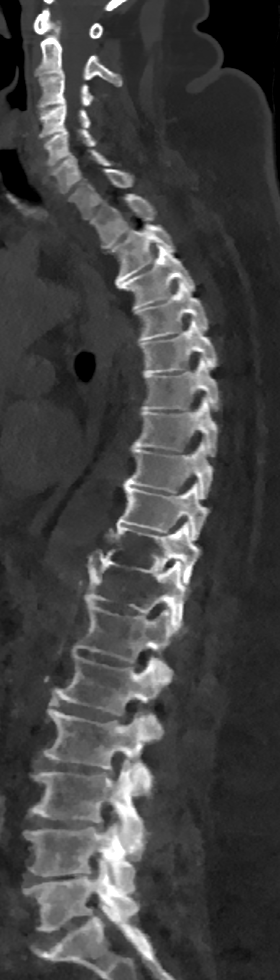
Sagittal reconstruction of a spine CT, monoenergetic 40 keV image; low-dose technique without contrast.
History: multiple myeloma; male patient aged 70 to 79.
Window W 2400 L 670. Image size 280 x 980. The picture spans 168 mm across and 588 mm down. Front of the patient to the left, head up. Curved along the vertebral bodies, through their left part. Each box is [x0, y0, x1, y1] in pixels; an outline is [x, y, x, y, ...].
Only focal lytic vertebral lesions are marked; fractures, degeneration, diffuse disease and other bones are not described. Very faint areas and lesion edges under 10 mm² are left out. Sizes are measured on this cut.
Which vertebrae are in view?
The image shows C1 to L5.
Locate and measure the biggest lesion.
40 by 33 mm focal lytic lesion, in 2 parts (size of the first), outline [127, 531, 149, 537, 161, 548, 160, 553, 155, 551, 150, 555, 149, 559, 152, 562, 149, 567, 121, 565, 126, 572, 137, 571, 153, 578, 157, 586, 151, 590, 127, 590, 127, 586, 122, 584, 124, 579, 119, 581, 102, 577, 107, 569, 120, 565, 112, 559, 112, 556, 117, 551, 124, 550, 122, 537] and [98, 540, 117, 552].
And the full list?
9 by 5 mm focal lytic lesion, at [163, 381, 173, 395].
40 by 33 mm focal lytic lesion, in 2 parts (size of the first), outline [127, 531, 149, 537, 161, 548, 160, 553, 155, 551, 150, 555, 149, 559, 152, 562, 149, 567, 121, 565, 126, 572, 137, 571, 153, 578, 157, 586, 151, 590, 127, 590, 127, 586, 122, 584, 124, 579, 119, 581, 102, 577, 107, 569, 120, 565, 112, 559, 112, 556, 117, 551, 124, 550, 122, 537] and [98, 540, 117, 552].